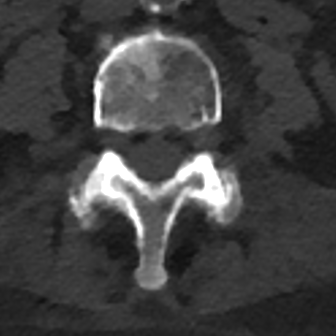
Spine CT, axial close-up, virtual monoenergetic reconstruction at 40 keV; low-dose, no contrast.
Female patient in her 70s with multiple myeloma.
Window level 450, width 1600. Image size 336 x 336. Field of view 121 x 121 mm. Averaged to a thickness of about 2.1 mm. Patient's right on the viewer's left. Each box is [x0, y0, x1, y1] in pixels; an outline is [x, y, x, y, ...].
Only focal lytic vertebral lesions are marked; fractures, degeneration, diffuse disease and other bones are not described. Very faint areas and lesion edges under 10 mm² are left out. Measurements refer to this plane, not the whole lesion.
The slice lies in the lumbar spine.
The slice cuts parts of L4 and L5.
L4 lies at [69, 30, 228, 289].
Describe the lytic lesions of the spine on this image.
Osteolytic lesion, 14 mm, outline [182, 51, 193, 52, 198, 57, 201, 63, 201, 71, 195, 76, 189, 65, 185, 73, 181, 74, 179, 65, 177, 76, 173, 80, 166, 80, 164, 75, 169, 69, 173, 57].
In all, one osteolytic lesion on this image.